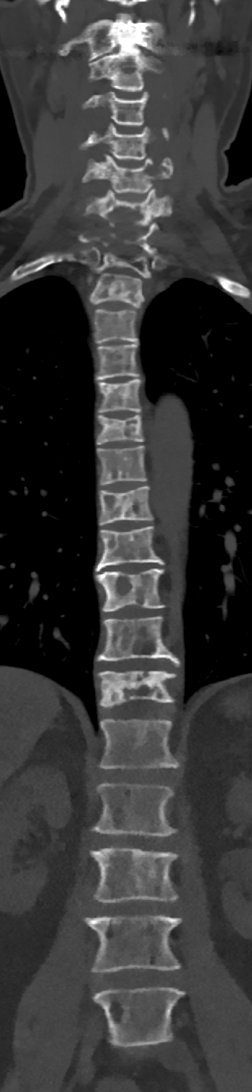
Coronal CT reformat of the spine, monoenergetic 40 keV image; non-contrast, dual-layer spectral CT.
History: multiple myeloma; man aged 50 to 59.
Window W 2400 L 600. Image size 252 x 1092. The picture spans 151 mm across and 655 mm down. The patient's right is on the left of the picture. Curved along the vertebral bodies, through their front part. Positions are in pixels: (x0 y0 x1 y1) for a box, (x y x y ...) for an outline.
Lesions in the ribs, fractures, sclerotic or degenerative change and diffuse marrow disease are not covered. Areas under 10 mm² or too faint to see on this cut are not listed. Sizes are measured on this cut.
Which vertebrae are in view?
The image shows C1 to L5.
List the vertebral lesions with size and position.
- Osteolytic lesion, 12 mm, at (118 57 136 74).
- Osteolytic lesion, 6 mm, at (118 113 125 120).
- Osteolytic lesion, 4 mm, at (125 171 131 176).
- Osteolytic lesion, 6 mm, at (142 166 149 174).
- Osteolytic lesion, 5 mm, at (108 198 113 204).
- Osteolytic lesion, 26 mm, seen as 4 separate areas, of which the first was measured, outline (117 207 126 207 130 209 137 207 143 217 134 220 133 224 135 226 147 227 147 231 139 234 134 240 126 238 117 240 118 235 113 231 114 222 110 220 108 216 108 214), (118 253 143 269), (126 245 139 250) and (100 244 115 252).
- Osteolytic lesion, 7 mm, seen as 2 separate areas, of which the first was measured, (103 276 113 284) and (100 290 107 297).
- Osteolytic lesion, 13 mm, at (127 278 136 298).
- Osteolytic lesion, 6 mm, at (98 314 106 322).
- Osteolytic lesion, 10 mm, seen as 2 separate areas, of which the first was measured, (106 352 121 362) and (105 364 121 372).
- Osteolytic lesion, 10 mm, seen as 2 separate areas, of which the first was measured, (106 399 121 407) and (108 390 121 396).
- Osteolytic lesion, 6 mm, at (124 428 131 437).
- Osteolytic lesion, 6 mm, at (111 469 117 478).
- Osteolytic lesion, 9 mm, at (104 495 113 508).
- Osteolytic lesion, 8 mm, at (132 501 138 513).
- Osteolytic lesion, 13 mm, seen as 2 separate areas, of which the first was measured, (114 545 134 559) and (108 537 115 547).
- Osteolytic lesion, 12 mm, at (116 576 131 595).
- Osteolytic lesion, 7 mm, at (136 593 143 604).
- Osteolytic lesion, 5 mm, at (112 634 116 641).
- Osteolytic lesion, 14 mm, at (121 627 129 649).
- Osteolytic lesion, 18 mm, at (132 626 154 654).
- Osteolytic lesion, 17 mm, at (123 685 150 698).
- Osteolytic lesion, 13 mm, at (112 807 123 827).
- Osteolytic lesion, 4 mm, at (124 790 130 795).
- Osteolytic lesion, 8 mm, at (106 925 114 938).
- Osteolytic lesion, 25 mm, outline (149 923 157 931 157 934 159 936 159 938 156 941 157 952 154 955 154 963 152 964 150 963 150 957 152 954 149 949 149 939 151 937 149 935 146 935 144 932).
- Osteolytic lesion, 14 mm, at (110 998 123 1021).